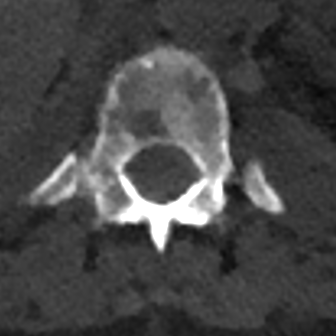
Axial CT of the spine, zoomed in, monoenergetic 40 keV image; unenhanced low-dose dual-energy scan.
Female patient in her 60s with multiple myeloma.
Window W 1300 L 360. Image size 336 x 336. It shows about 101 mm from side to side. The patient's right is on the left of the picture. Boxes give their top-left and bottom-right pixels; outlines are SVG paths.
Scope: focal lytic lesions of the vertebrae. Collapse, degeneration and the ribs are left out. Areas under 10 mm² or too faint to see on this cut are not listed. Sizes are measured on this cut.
Region: thoracic spine.
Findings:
[{"label": "osteolytic lesion", "size": "1.3 x 0.8 cm", "location": "outline M140 110H151L159 114L160 124L165 132L162 135L147 137L136 135L132 131L128 113Z"},
{"label": "osteolytic lesion", "size": "0.8 x 0.7 cm", "location": "outline M188 78L196 81L201 78L208 79L204 96H199L193 101L187 95Z"}]